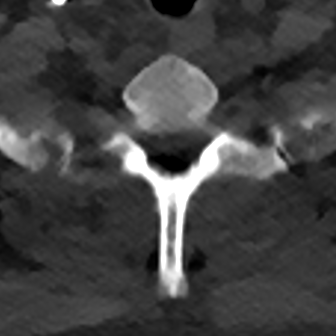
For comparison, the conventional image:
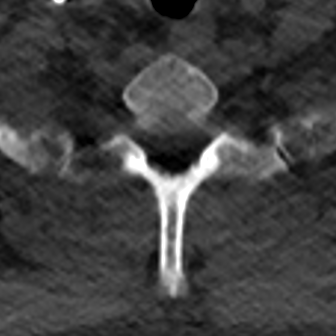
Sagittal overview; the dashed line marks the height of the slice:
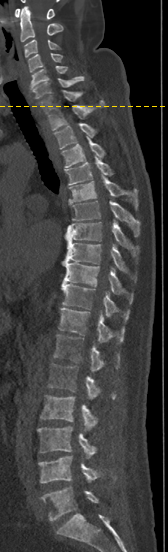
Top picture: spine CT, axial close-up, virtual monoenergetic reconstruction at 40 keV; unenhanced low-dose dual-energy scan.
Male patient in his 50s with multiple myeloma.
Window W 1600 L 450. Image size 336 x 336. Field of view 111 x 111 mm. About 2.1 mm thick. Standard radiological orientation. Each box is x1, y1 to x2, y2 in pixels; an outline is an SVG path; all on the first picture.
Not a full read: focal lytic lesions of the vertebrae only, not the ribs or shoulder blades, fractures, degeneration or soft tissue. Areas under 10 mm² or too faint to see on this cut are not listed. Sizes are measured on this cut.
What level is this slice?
The slice cuts parts of C7 and T1.
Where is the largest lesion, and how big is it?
No lytic lesion is recorded on this cut.